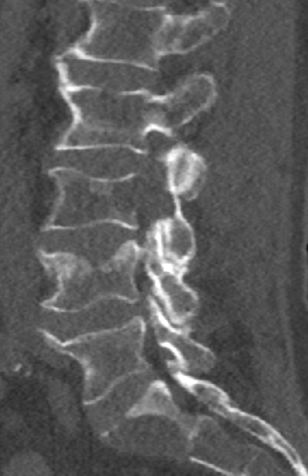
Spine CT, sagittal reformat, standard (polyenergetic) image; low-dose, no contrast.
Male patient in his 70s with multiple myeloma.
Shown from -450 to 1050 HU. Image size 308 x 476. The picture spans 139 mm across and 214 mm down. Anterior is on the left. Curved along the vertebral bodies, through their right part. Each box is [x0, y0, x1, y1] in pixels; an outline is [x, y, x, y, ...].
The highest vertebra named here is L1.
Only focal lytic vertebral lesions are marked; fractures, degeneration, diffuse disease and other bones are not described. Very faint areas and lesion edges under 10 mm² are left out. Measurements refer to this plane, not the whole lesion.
Vertebrae in view: L1 to L5.
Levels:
L1: [57, 0, 230, 70]; L2: [55, 63, 217, 199]; L3: [42, 145, 195, 265]; L4: [37, 221, 198, 324]; L5: [41, 297, 214, 404]
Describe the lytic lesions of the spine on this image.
- 16 by 9 mm osteolytic lesion, outline [129, 18, 134, 23, 146, 25, 141, 28, 146, 40, 143, 43, 144, 47, 140, 50, 136, 50, 133, 47, 135, 44, 133, 41, 133, 34, 126, 29, 124, 23].
- 23 by 16 mm osteolytic lesion, in 2 parts (size of the first), outline [105, 90, 116, 93, 115, 97, 119, 100, 127, 99, 131, 105, 135, 99, 140, 98, 141, 111, 144, 113, 136, 126, 118, 128, 113, 125, 112, 121, 101, 119, 98, 116, 94, 104] and [104, 136, 115, 142].
- 19 by 7 mm osteolytic lesion, in 2 parts (size of the first), [57, 203, 94, 223] and outline [74, 181, 79, 182, 83, 188, 88, 190, 87, 193, 80, 196, 82, 202, 79, 207, 76, 207, 72, 202, 66, 202, 72, 199, 72, 195, 66, 193, 65, 188, 71, 186].
- 16 by 11 mm osteolytic lesion, at [112, 180, 136, 211].
- 24 by 11 mm osteolytic lesion, outline [97, 270, 103, 273, 117, 272, 120, 280, 108, 290, 102, 290, 97, 283, 94, 283, 89, 288, 91, 293, 89, 299, 81, 304, 75, 302, 73, 300, 75, 292, 68, 290, 69, 284, 80, 285, 92, 272].
- 15 by 12 mm osteolytic lesion, at [105, 346, 134, 375].